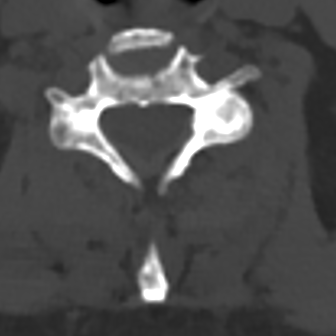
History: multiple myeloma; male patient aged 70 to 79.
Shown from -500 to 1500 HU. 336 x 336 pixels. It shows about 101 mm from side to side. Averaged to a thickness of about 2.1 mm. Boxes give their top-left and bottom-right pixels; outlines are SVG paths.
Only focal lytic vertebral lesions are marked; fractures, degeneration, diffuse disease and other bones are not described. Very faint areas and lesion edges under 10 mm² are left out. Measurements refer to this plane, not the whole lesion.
Spine CT, axial close-up, virtual monoenergetic reconstruction at 40 keV; low-dose technique without contrast.
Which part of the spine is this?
The slice lies in the cervical spine.
The slice cuts parts of C5, C6 and C7.
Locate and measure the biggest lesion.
No lytic lesion is recorded on this cut.